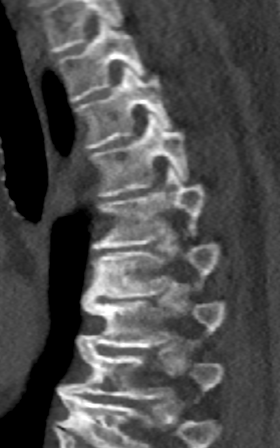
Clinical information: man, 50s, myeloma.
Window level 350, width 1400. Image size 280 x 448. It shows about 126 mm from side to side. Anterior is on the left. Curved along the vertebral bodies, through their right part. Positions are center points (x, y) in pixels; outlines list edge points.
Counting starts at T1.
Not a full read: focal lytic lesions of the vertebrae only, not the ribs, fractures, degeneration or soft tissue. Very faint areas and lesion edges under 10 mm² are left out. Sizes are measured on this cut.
Sagittal reconstruction of a spine CT, standard (polyenergetic) image; low-dose technique without contrast.
Levels shown: T1 to T10.
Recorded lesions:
[{"label": "osteolytic lesion", "size": "12 mm", "location": "outline (60, 7) (64, 7) (63, 19) (70, 23) (66, 33) (59, 31) (55, 25) (55, 20) (51, 17) (53, 11)", "density": "attenuation near 80 HU"},
{"label": "osteolytic lesion", "size": "5 mm", "location": "center (121, 155)"},
{"label": "osteolytic lesion", "size": "7 mm", "location": "center (108, 384)"}]